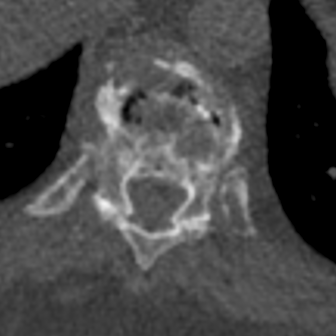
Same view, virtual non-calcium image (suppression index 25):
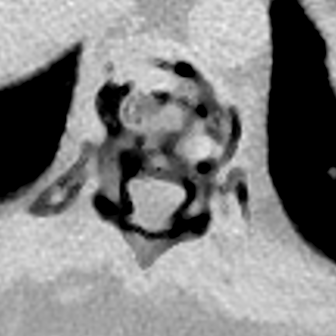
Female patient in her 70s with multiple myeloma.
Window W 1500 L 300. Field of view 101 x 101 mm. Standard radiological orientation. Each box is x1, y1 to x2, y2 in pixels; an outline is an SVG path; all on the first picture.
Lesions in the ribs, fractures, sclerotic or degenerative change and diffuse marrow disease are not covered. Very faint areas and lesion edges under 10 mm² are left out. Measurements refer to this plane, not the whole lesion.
Top picture: transverse CT image centered on the spine, standard (polyenergetic) image; unenhanced low-dose dual-energy scan.
Thoracic spine.
Lesions:
[{"label": "focal lytic lesion", "size": "2.0 x 0.9 cm", "location": "x1=114 y1=61 x2=178 y2=91"},
{"label": "focal lytic lesion", "size": "1.6 x 0.8 cm", "location": "x1=130 y1=103 x2=184 y2=129"}]